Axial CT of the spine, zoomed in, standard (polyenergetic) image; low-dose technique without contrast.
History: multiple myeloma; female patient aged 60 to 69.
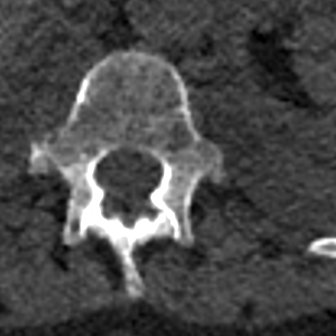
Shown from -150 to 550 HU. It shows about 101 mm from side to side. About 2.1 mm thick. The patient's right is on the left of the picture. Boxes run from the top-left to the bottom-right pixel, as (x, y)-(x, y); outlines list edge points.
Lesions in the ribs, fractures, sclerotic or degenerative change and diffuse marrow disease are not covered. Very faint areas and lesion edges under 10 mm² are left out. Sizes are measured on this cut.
The slice lies in the thoracic spine.
Levels in the slice: T11 and T12.
T12 lies at (44, 51)-(209, 244).
Recorded lesions:
Focal lytic lesion, 9 mm, at (168, 124)-(190, 152).